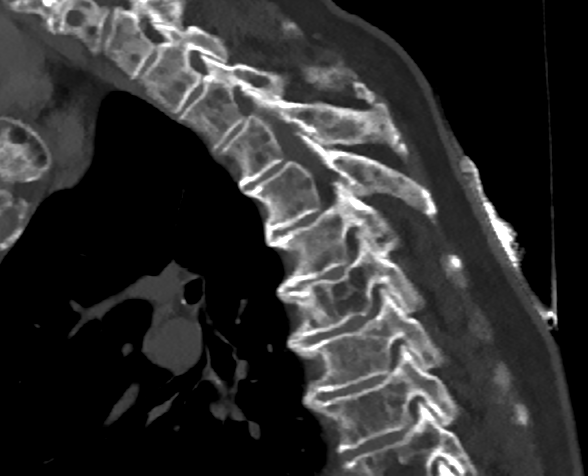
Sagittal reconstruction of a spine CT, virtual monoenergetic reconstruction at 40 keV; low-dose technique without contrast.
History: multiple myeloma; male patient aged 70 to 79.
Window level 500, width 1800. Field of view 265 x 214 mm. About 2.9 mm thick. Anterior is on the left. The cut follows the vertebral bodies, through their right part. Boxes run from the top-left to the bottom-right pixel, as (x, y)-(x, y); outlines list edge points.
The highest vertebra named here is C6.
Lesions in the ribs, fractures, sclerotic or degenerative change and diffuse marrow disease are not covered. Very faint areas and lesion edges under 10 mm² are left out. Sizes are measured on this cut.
The image shows C6 to T11.
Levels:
C6: (14, 0)-(64, 32); C7: (56, 0)-(106, 51); T1: (106, 0)-(183, 78); T2: (140, 24)-(228, 112); T3: (180, 57)-(374, 147); T4: (223, 89)-(406, 184); T5: (247, 136)-(434, 229); T6: (266, 184)-(460, 291); T7: (280, 237)-(417, 340); T8: (290, 292)-(508, 392); T9: (305, 347)-(526, 450); T10: (346, 404)-(476, 475); T11: (438, 461)-(454, 475)
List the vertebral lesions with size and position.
Focal osteolytic lesion, 9 mm, at (66, 10)-(83, 26). Focal osteolytic lesion, 5 mm, at (88, 27)-(96, 36). 11 mm focal osteolytic lesion, at (207, 88)-(230, 111). Focal osteolytic lesion, 5 mm, at (255, 152)-(266, 163). 6 mm focal osteolytic lesion, at (299, 181)-(311, 188). 7 mm focal osteolytic lesion, at (316, 257)-(328, 269). 5 mm focal osteolytic lesion, seen as 2 separate areas, of which the first was measured, (329, 219)-(339, 226) and (329, 231)-(336, 238). Focal osteolytic lesion, 26 mm, outline (356, 268) (362, 268) (363, 272) (367, 274) (363, 289) (365, 298) (363, 308) (361, 310) (348, 309) (344, 314) (337, 311) (332, 313) (326, 311) (318, 300) (319, 293) (316, 288) (323, 288) (327, 297) (332, 299) (334, 286) (340, 282) (347, 282) (351, 277) (351, 271). Focal osteolytic lesion, 6 mm, at (373, 343)-(386, 350). Focal osteolytic lesion, 7 mm, at (388, 397)-(402, 407). Focal osteolytic lesion, 6 mm, at (393, 384)-(404, 392). Focal osteolytic lesion, partly visible, at (366, 450)-(426, 475). Focal osteolytic lesion, 11 mm, at (412, 433)-(432, 450).
In all, 13 focal osteolytic lesions on this image.